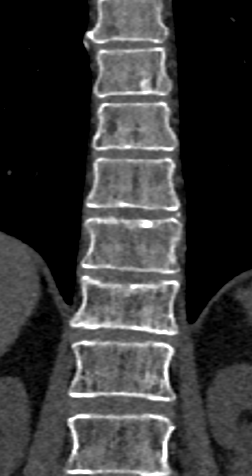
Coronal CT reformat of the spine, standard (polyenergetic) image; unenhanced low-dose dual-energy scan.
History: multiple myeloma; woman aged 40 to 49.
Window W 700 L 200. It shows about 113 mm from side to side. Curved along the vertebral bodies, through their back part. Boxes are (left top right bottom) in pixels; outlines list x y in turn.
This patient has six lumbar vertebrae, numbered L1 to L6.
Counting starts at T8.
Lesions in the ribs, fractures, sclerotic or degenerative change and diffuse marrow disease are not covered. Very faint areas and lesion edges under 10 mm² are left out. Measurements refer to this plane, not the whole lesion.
The image shows T8 to L3.
Findings:
Focal osteolytic lesion, 6 mm, at (106 25 118 37). Focal osteolytic lesion, 5 mm, in 2 parts (size of the first), (150 57 160 65) and (150 75 155 86). 9 mm focal osteolytic lesion, at (106 117 116 134). Focal osteolytic lesion, 5 mm, at (132 131 140 142). 7 mm focal osteolytic lesion, at (132 175 139 190). 6 mm focal osteolytic lesion, at (152 172 164 182). Focal osteolytic lesion, 8 mm, at (151 435 160 451).
Summary: seven focal osteolytic lesions.